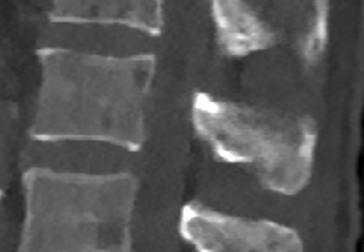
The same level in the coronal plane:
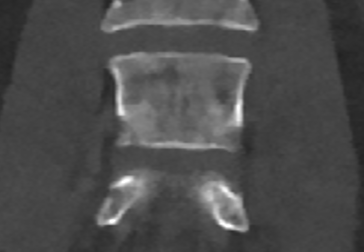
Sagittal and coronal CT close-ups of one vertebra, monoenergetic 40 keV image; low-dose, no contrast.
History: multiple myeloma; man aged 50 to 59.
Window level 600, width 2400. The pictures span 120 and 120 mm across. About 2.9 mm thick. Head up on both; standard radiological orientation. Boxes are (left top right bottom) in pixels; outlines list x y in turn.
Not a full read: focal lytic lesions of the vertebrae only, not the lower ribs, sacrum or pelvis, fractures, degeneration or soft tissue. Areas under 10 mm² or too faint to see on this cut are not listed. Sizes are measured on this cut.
Region: lumbar spine.
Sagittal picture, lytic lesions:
6 by 3 mm focal lytic lesion, at (101 111 109 128). 6 by 4 mm focal lytic lesion, at (134 68 147 86). Focal lytic lesion, 12 by 8 mm, at (98 219 124 248).
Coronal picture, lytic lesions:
11 by 6 mm focal lytic lesion, at (146 65 179 84). 6 by 4 mm focal lytic lesion, at (216 87 228 103).
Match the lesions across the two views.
The lesion at (134 68 147 86) (sagittal) is the one at (146 65 179 84) (coronal): 4 mm front to back, 11 mm side to side, 6 mm tall.